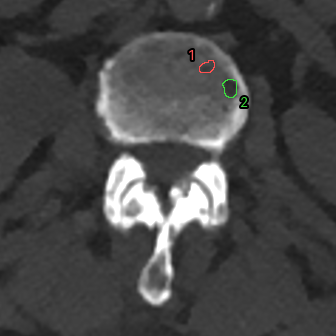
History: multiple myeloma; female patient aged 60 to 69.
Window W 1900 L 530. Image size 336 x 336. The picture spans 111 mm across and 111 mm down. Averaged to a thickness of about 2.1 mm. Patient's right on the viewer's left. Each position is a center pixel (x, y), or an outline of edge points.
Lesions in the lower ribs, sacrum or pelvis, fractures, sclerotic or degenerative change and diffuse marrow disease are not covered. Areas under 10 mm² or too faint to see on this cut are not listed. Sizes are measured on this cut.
Axial CT slice, enlarged on the vertebra, 40 keV virtual monoenergetic image; low-dose technique without contrast.
Lumbar spine.
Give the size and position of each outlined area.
1. Osteolytic lesion, 0.5 x 0.3 cm, at center (206, 66).
2. Osteolytic lesion, 0.6 x 0.4 cm, at center (229, 88).